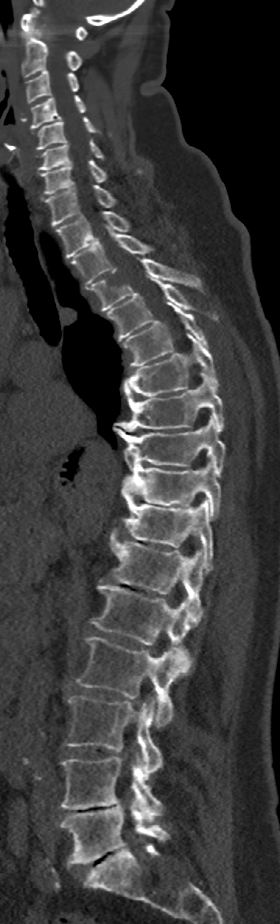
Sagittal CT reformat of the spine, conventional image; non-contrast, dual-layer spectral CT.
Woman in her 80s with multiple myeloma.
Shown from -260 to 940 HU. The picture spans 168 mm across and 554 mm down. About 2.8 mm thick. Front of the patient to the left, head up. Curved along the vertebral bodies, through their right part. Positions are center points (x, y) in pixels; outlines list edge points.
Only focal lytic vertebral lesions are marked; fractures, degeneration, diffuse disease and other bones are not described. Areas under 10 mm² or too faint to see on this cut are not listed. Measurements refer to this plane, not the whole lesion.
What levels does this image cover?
The image shows C1 to L5.
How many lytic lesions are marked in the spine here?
One focal osteolytic lesion.
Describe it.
15 mm focal osteolytic lesion, in 2 parts (size of the first), center (111, 279) and center (111, 296).